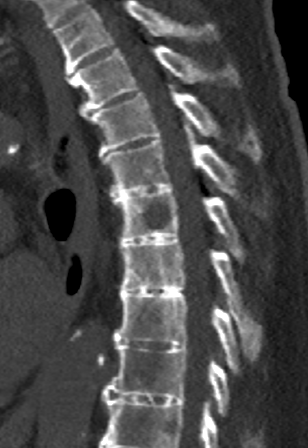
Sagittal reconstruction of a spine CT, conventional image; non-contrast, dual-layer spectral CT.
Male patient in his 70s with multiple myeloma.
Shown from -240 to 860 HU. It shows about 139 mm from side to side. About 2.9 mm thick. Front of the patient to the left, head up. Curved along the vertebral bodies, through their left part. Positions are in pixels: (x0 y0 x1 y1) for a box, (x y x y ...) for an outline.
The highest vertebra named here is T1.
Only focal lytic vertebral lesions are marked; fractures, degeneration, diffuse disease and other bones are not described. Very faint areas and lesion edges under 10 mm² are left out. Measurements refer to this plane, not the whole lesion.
Vertebrae in view: T1 to T10.
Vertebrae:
T1: (32 0 83 26); T2: (53 0 211 74); T3: (68 46 235 113); T4: (90 87 259 160); T5: (103 127 235 198); T6: (114 189 243 258); T7: (121 240 259 360); T8: (114 293 237 368); T9: (103 344 259 447); T10: (101 393 217 447)
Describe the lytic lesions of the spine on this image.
13 x 12 mm focal osteolytic lesion, at (143 203 170 228). Focal osteolytic lesion, 21 x 14 mm, at (125 352 161 387). 18 x 12 mm focal osteolytic lesion, at (121 412 148 444). 7 x 5 mm focal osteolytic lesion, at (166 419 176 432).
Total: four focal osteolytic lesions. Largest: 21 x 14 mm.